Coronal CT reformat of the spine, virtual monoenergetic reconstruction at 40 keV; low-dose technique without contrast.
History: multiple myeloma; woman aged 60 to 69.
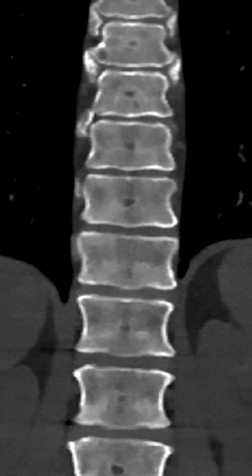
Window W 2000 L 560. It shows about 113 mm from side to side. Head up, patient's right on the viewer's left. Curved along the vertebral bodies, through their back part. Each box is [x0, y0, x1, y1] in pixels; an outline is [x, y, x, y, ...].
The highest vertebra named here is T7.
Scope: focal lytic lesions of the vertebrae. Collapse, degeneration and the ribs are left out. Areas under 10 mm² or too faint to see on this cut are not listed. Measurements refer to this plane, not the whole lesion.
Levels shown: T7 to L3.
Recorded lesions:
[{"label": "focal lytic lesion", "size": "5 by 4 mm", "location": "[98, 52, 106, 60]"},
{"label": "focal lytic lesion", "size": "6 by 5 mm", "location": "[146, 315, 158, 328]"}]